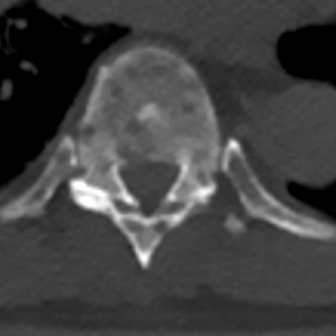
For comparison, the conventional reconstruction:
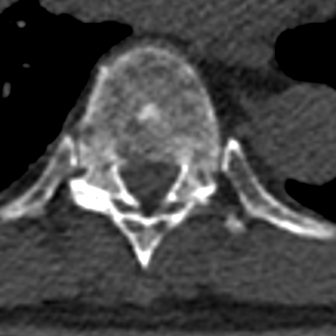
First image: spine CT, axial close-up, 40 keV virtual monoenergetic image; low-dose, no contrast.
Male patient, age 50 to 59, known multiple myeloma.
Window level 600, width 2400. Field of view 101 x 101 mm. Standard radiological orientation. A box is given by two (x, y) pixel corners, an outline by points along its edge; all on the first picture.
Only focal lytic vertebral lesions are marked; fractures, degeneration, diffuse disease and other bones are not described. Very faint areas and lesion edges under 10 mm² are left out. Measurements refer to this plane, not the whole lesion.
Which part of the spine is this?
Thoracic spine.
The slice cuts parts of T9 and T10.
T10 lies at (71, 45)-(242, 232).
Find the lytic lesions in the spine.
- 4 mm focal lytic lesion, at (83, 125)-(94, 136).
- 4 mm focal lytic lesion, at (126, 67)-(138, 78).
- 5 mm focal lytic lesion, at (126, 119)-(140, 133).